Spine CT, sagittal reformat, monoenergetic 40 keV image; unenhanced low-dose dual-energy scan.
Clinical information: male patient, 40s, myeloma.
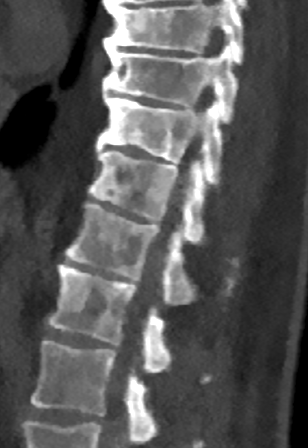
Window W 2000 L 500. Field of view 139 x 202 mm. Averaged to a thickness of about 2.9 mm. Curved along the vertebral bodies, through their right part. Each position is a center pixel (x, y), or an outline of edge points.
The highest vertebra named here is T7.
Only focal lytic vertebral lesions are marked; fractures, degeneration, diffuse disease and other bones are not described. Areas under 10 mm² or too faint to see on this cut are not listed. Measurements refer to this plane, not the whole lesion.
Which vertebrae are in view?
Levels shown: T7 to L3.
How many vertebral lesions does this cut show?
Five focal lytic lesions.
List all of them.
- Focal lytic lesion, 9 x 6 mm, at center (179, 130).
- Focal lytic lesion, 9 x 6 mm, at center (124, 175).
- Focal lytic lesion, 5 x 4 mm, at center (135, 197).
- Focal lytic lesion, 14 x 8 mm, at center (130, 250).
- Focal lytic lesion, 14 x 10 mm, at center (95, 302).